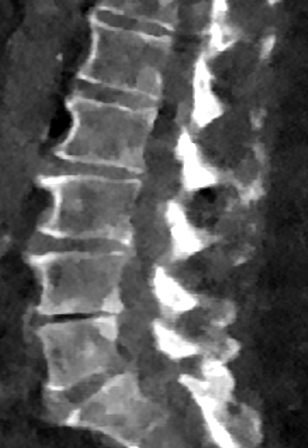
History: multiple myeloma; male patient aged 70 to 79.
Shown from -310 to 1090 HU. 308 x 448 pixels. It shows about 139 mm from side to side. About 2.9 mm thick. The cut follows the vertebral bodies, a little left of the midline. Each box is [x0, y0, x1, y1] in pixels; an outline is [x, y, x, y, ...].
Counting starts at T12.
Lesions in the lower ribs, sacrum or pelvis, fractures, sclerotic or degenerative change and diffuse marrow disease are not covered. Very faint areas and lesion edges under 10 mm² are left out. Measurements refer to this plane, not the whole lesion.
Sagittal reconstruction of a spine CT, monoenergetic 40 keV image; low-dose, no contrast.
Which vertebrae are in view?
The image shows T12 to L5.
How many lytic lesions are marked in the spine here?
Two osteolytic lesions.
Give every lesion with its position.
- Osteolytic lesion, partly visible, at [142, 0, 157, 11].
- Osteolytic lesion, 9 x 3 mm, at [54, 266, 61, 285].